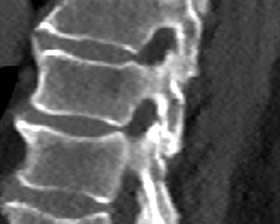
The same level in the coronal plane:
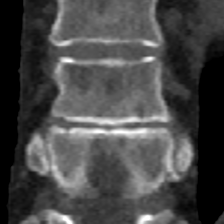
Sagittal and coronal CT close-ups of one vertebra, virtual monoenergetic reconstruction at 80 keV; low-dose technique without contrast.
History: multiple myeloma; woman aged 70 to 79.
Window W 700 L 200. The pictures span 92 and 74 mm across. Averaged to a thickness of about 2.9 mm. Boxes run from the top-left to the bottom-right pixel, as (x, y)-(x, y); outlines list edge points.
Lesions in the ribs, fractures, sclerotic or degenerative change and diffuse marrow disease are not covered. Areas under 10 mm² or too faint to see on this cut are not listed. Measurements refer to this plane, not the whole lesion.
Region: thoracic spine.
The pictures are centered on T10. Also in view: T9, T11 and T12.
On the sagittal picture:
Lytic lesion, 8 x 5 mm, at (105, 70)-(122, 92).
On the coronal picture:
Partly visible lytic lesion, at (96, 0)-(110, 13). 10 x 7 mm lytic lesion, at (67, 65)-(89, 89). Lytic lesion, 8 x 5 mm, at (105, 71)-(119, 93).
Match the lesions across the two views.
Sagittal (105, 70)-(122, 92) matches coronal (67, 65)-(89, 89); AP 6 mm, transverse 7 mm, craniocaudal 8 mm.